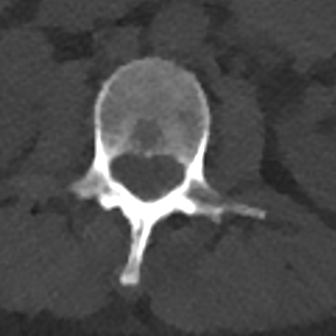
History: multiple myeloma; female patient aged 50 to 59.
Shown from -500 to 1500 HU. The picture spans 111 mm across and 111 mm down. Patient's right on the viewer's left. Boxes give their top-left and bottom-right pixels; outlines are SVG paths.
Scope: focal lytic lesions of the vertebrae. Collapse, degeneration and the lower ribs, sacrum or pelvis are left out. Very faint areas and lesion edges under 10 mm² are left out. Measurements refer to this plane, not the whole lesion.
Transverse CT image centered on the spine, 40 keV virtual monoenergetic image; non-contrast, dual-layer spectral CT.
Region: lumbar spine.
The slice passes through L2.
Lesions:
10 x 8 mm osteolytic lesion, at x1=134 y1=119 x2=160 y2=148.
In all, one osteolytic lesion on this image.